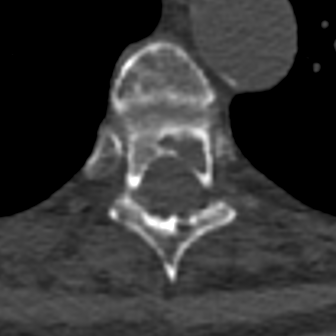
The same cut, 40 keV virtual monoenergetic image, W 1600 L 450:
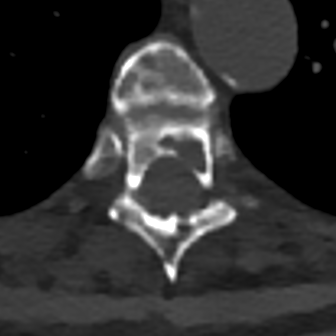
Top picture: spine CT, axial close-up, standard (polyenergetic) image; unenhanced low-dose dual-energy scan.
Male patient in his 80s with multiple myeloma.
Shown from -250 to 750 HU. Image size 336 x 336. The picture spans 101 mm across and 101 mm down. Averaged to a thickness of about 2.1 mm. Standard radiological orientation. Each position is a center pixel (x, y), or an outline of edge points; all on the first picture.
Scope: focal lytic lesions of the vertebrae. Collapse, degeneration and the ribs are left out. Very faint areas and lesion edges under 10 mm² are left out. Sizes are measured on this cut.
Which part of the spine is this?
Region: thoracic spine.
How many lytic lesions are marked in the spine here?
Two lytic lesions.
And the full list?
5 mm lytic lesion, at center (148, 61).
15 mm lytic lesion, at center (183, 153).